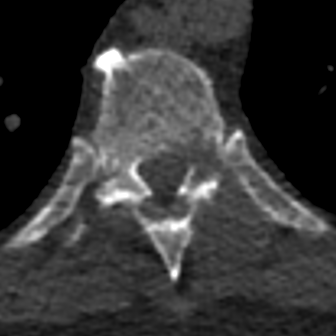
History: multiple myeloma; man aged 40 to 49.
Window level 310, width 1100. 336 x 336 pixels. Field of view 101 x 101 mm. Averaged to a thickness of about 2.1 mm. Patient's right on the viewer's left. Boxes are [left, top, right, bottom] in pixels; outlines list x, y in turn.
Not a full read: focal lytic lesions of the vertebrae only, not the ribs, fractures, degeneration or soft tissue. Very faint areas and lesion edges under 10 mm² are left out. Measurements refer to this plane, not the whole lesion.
Axial CT slice, enlarged on the vertebra, conventional reconstruction; low-dose, no contrast.
Thoracic spine.
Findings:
| Label | Size on this cut | Position |
|---|---|---|
| focal osteolytic lesion | 10 by 7 mm, about 110 HU inside | outline [123, 72, 136, 75, 137, 82, 131, 89, 130, 96, 123, 97, 118, 103, 115, 95, 119, 87, 115, 79] |
| focal osteolytic lesion | 15 by 10 mm, about 70 HU inside | outline [197, 128, 200, 145, 212, 151, 212, 167, 203, 178, 194, 177, 196, 167, 188, 155, 179, 155, 174, 150, 176, 143, 188, 146, 197, 137, 192, 131] |
| focal osteolytic lesion | 7 by 4 mm | [184, 81, 202, 96] |